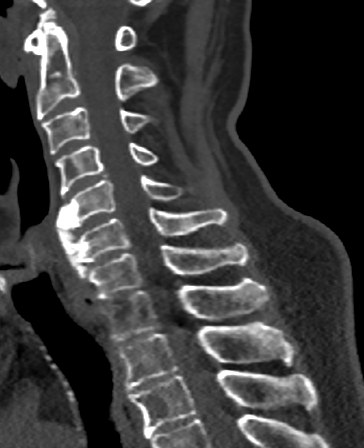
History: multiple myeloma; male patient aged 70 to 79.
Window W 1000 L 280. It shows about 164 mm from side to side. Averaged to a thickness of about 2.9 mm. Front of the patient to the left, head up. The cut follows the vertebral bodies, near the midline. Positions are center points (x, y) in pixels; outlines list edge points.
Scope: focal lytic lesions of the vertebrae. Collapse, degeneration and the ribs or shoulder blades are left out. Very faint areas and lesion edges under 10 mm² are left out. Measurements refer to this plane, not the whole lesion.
Sagittal CT reformat of the spine, standard (polyenergetic) image; low-dose, no contrast.
Levels shown: C1 to T4.
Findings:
| Label | Size on this cut | Position |
|---|---|---|
| focal lytic lesion | 18 by 8 mm, attenuation near 50 HU | outline (58, 50) (62, 52) (62, 56) (65, 60) (65, 72) (62, 73) (60, 70) (55, 70) (51, 73) (50, 76) (54, 78) (55, 81) (47, 86) (46, 74) (50, 69) (50, 60) |
| focal lytic lesion | 9 by 5 mm | center (71, 168) |
| focal lytic lesion | 11 by 7 mm, attenuation near 90 HU | center (127, 274) |
| focal lytic lesion | 10 by 7 mm, attenuation near 0 HU | center (122, 309) |
| focal lytic lesion | 8 by 5 mm | center (165, 361) |
| focal lytic lesion | 12 by 9 mm, attenuation near 60 HU | center (156, 406) |
| focal lytic lesion | 5 by 4 mm | center (178, 385) |
| focal lytic lesion | partly visible | center (196, 437) |